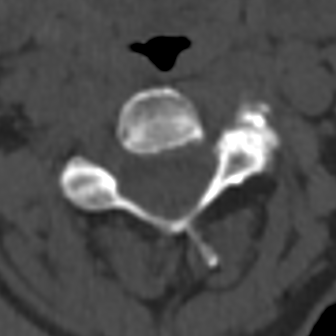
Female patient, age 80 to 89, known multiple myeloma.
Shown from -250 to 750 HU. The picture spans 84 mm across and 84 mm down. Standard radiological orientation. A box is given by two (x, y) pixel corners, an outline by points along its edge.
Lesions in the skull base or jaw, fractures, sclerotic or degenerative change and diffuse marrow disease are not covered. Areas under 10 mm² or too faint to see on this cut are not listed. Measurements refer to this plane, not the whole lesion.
Transverse CT image centered on the spine, standard (polyenergetic) image; unenhanced low-dose dual-energy scan.
The slice lies in the cervical spine.
The slice cuts parts of C3 and C4.
The vertebra's cross-section is at (65, 89)-(276, 264).
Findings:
No lytic lesion is recorded on this cut.